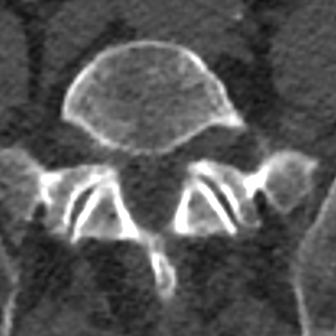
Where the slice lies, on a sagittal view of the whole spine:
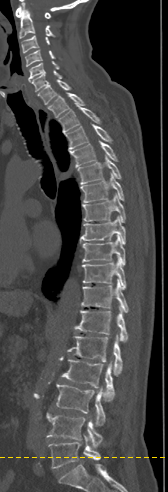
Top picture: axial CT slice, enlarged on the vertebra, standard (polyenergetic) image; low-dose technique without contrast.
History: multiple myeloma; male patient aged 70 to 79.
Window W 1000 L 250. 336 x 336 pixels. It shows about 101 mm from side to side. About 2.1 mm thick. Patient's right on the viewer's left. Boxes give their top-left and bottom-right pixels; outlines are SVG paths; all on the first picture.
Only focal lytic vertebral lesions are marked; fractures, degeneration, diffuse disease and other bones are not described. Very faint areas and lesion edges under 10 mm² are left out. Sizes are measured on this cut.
The slice passes through L5.
Spine lesions on this image:
No focal lytic lesion is marked on this image.